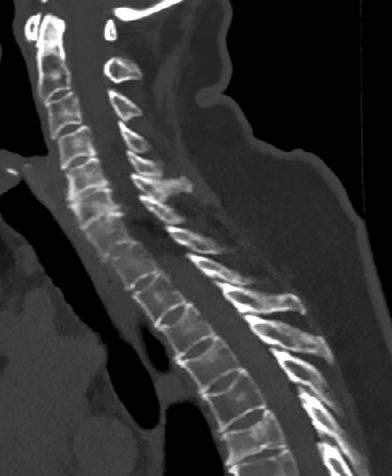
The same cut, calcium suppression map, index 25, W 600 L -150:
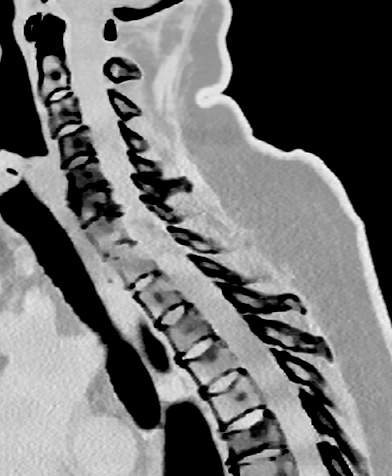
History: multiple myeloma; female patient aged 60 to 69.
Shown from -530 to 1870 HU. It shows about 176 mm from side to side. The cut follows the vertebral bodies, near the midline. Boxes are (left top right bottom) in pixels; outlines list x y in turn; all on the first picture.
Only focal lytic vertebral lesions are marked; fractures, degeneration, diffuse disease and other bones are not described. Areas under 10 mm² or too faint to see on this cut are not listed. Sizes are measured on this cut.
First image: sagittal reconstruction of a spine CT, 40 keV virtual monoenergetic image; low-dose, no contrast.
The image shows C1 to T7.
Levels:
C1: (24 14 115 40)
C2: (36 15 140 102)
C3: (46 90 140 138)
C4: (57 121 148 168)
C5: (65 150 162 199)
C6: (69 174 192 229)
C7: (86 196 181 256)
T1: (112 225 217 288)
T2: (133 254 245 326)
T3: (159 282 305 359)
T4: (178 315 333 391)
T5: (203 349 340 429)
T6: (222 388 368 475)
T7: (229 443 349 475)
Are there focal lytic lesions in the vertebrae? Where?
Osteolytic lesion, 8 by 7 mm, at (43 56 57 71). Osteolytic lesion, 6 by 4 mm, at (44 79 53 88). 6 by 3 mm osteolytic lesion, at (52 105 59 118). 6 by 4 mm osteolytic lesion, at (82 207 91 218). 9 by 6 mm osteolytic lesion, at (171 332 187 349). 13 by 7 mm osteolytic lesion, at (212 397 234 420).
Summary: six osteolytic lesions. Largest: 13 by 7 mm.